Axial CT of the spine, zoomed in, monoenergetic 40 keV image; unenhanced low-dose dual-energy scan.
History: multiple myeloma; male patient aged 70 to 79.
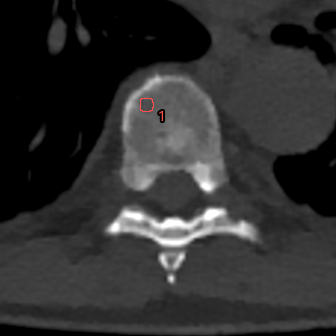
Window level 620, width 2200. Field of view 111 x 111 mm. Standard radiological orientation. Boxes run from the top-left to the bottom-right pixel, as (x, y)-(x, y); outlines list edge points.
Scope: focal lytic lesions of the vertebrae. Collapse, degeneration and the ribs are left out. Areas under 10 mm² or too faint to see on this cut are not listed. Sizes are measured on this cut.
Region: thoracic spine.
The vertebra's cross-section is at (108, 75)-(258, 246).
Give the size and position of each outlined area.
1. 5 mm focal osteolytic lesion, at (141, 99)-(152, 110).